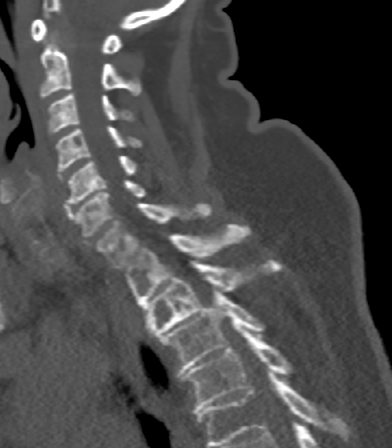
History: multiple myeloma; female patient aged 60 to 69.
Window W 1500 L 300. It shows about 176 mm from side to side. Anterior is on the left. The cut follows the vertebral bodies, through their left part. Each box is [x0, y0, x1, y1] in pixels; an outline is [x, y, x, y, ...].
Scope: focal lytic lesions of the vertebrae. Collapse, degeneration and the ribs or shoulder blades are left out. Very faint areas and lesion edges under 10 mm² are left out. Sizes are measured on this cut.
Sagittal CT reformat of the spine, conventional image; low-dose technique without contrast.
Levels shown: C1 to T6.
Lesions:
12 mm focal lytic lesion, at [130, 268, 148, 293]. Focal lytic lesion, 11 mm, at [156, 301, 170, 325]. 12 mm focal lytic lesion, at [180, 334, 202, 352]. 18 mm focal lytic lesion, outline [232, 364, 235, 364, 237, 368, 230, 371, 219, 371, 220, 377, 226, 380, 226, 385, 224, 387, 214, 384, 206, 377, 199, 376, 202, 374, 204, 368, 211, 365, 219, 366]. Focal lytic lesion, 27 mm, outline [255, 397, 259, 399, 263, 420, 248, 425, 240, 425, 224, 434, 221, 438, 214, 439, 212, 435, 214, 433, 214, 414, 216, 411, 243, 406].
Total: five focal lytic lesions. Largest: 27 mm.